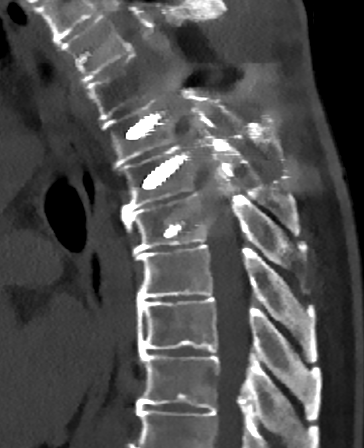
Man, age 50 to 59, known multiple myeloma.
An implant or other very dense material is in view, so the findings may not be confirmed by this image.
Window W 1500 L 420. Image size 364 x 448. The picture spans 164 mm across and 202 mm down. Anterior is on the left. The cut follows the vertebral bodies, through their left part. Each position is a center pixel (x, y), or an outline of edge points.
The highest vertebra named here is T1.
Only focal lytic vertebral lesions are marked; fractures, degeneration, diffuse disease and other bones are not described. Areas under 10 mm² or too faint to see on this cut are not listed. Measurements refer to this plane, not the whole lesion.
Sagittal CT reformat of the spine, monoenergetic 40 keV image; unenhanced low-dose dual-energy scan.
Vertebrae in view: T1 to T10.
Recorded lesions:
Focal osteolytic lesion, 10 mm, seen as 2 separate areas, of which the first was measured, center (162, 316) and center (161, 337).